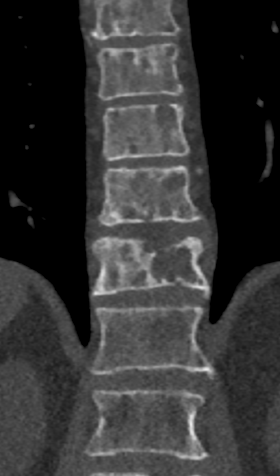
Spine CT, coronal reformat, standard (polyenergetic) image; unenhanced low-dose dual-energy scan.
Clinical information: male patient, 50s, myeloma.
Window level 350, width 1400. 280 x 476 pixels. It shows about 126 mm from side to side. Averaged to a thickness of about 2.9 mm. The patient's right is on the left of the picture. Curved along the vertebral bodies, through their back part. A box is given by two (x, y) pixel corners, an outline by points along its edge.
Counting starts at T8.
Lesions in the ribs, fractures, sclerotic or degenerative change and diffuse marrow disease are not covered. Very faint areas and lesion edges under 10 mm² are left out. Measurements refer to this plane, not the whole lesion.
Levels shown: T8 to L3.
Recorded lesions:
| Label | Size on this cut | Position |
|---|---|---|
| osteolytic lesion | 15 by 9 mm | outline (112, 2) (115, 2) (116, 7) (122, 15) (120, 17) (114, 17) (112, 15) (110, 17) (109, 23) (111, 25) (111, 30) (108, 33) (105, 33) (101, 26) (103, 7) |
| osteolytic lesion | 4 by 3 mm | (127, 24)-(134, 31) |
| osteolytic lesion | partly visible | (140, 0)-(152, 11) |
| osteolytic lesion | 5 by 3 mm | (162, 24)-(173, 31) |
| osteolytic lesion | 9 by 5 mm | (105, 78)-(116, 95) |
| osteolytic lesion | 6 by 4 mm | seen as 4 separate areas, of which the first was measured, (129, 80)-(139, 91), (165, 79)-(175, 88), (166, 46)-(174, 56) and (142, 59)-(150, 67) |
| osteolytic lesion | 4 by 3 mm | (110, 112)-(117, 120) |
| osteolytic lesion | 4 by 3 mm | (129, 146)-(137, 152) |
| osteolytic lesion | 13 by 9 mm | outline (160, 105) (168, 105) (171, 107) (176, 116) (174, 125) (167, 132) (157, 124) (155, 110) |
| osteolytic lesion | 8 by 5 mm | (123, 207)-(139, 217) |
| osteolytic lesion | 9 by 4 mm | (131, 173)-(145, 189) |
| osteolytic lesion | 6 by 3 mm | (162, 203)-(169, 215) |
| osteolytic lesion | 10 by 7 mm | (164, 174)-(185, 190) |
| osteolytic lesion | 8 by 4 mm | (108, 270)-(117, 287) |
| osteolytic lesion | 8 by 5 mm | (120, 245)-(132, 260) |
| osteolytic lesion | 8 by 5 mm | (131, 271)-(145, 285) |
| osteolytic lesion | 23 by 16 mm | outline (154, 244) (165, 245) (167, 251) (179, 248) (188, 249) (191, 255) (189, 264) (193, 274) (189, 278) (177, 275) (171, 281) (155, 272) (153, 270) (153, 258) (157, 255) (157, 252) (151, 249) (151, 246) |
| osteolytic lesion | 14 by 8 mm | outline (172, 311) (179, 311) (182, 313) (187, 326) (191, 329) (186, 335) (177, 335) (173, 333) (177, 324) (176, 321) (173, 318) (165, 318) |
| osteolytic lesion | 17 by 9 mm | outline (123, 395) (130, 397) (130, 403) (132, 405) (132, 408) (127, 413) (128, 417) (126, 419) (126, 424) (122, 426) (107, 426) (107, 418) (117, 414) (116, 408) |